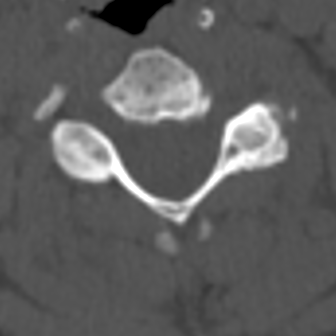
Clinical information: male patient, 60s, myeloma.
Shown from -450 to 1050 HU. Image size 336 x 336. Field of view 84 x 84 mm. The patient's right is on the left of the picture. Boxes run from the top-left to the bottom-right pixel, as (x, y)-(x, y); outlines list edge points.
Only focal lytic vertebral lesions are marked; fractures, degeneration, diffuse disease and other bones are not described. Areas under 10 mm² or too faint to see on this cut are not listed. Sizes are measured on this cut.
Spine CT, axial close-up, conventional reconstruction; non-contrast, dual-layer spectral CT.
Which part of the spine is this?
Region: cervical spine.
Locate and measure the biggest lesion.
No lytic lesion is recorded on this cut.